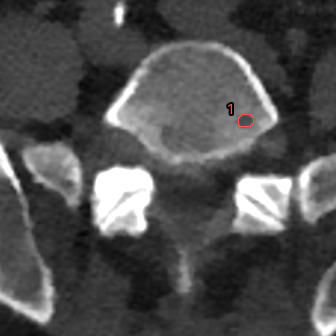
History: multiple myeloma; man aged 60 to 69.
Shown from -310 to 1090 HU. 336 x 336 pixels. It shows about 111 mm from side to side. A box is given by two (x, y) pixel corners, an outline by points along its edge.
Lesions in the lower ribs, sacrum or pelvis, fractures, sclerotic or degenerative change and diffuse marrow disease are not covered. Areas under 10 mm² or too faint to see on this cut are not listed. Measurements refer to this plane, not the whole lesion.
Spine CT, axial close-up, virtual monoenergetic reconstruction at 40 keV; unenhanced low-dose dual-energy scan.
The slice lies in the lumbar spine.
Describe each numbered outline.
1. 5 mm lytic lesion, at (239, 115)-(252, 125).